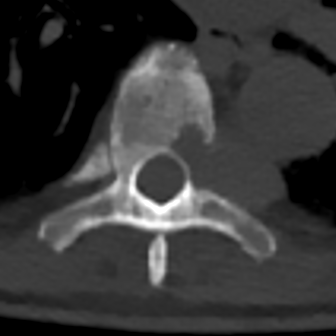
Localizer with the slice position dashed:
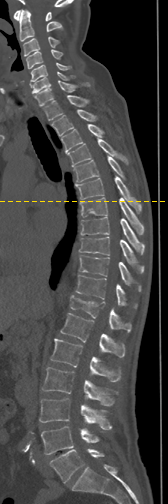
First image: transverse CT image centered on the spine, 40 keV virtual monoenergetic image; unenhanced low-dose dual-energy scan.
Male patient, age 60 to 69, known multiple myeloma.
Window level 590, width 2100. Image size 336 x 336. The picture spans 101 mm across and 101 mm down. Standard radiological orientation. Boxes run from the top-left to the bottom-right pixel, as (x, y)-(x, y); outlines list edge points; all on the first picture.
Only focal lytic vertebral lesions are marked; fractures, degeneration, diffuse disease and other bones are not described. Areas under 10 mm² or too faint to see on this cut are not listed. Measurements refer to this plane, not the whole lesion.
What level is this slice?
Levels in the slice: T6 and T7.
The vertebra's cross-section is at (41, 51)-(274, 256).
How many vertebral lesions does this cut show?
One focal lytic lesion.
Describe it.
- 1.6 x 1.0 cm focal lytic lesion, outline (191, 124) (199, 128) (205, 139) (205, 149) (194, 178) (189, 165) (171, 147) (171, 144) (179, 139) (181, 130).